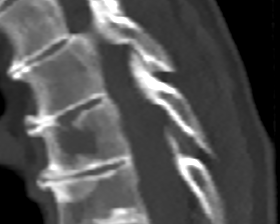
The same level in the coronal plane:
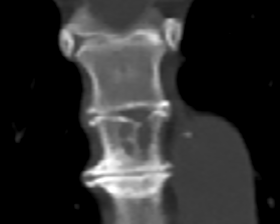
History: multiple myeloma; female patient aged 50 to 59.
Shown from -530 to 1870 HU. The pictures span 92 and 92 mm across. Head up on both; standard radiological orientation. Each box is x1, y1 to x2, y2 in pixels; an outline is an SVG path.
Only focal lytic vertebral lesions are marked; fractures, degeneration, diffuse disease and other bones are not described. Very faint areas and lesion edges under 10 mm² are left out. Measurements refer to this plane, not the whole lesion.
Spine CT, one level in sagittal and coronal reformats, monoenergetic 40 keV image; non-contrast, dual-layer spectral CT.
Region: thoracic spine.
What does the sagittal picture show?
- 15 x 12 mm focal osteolytic lesion, at x1=57 y1=123 x2=98 y2=160.
- 9 x 6 mm focal osteolytic lesion, outline M90 198L92 205L86 208L83 217L77 222L72 216L69 204L78 201L85 202Z.
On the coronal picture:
12 x 5 mm focal osteolytic lesion, in 2 parts (size of the first), x1=136 y1=118 x2=150 y2=155 and x1=119 y1=124 x2=132 y2=153.